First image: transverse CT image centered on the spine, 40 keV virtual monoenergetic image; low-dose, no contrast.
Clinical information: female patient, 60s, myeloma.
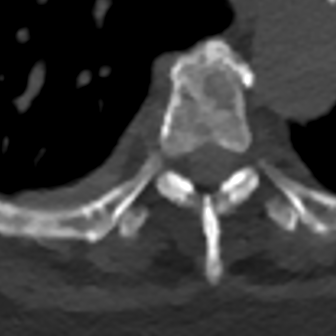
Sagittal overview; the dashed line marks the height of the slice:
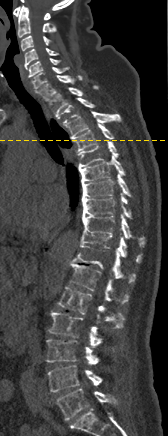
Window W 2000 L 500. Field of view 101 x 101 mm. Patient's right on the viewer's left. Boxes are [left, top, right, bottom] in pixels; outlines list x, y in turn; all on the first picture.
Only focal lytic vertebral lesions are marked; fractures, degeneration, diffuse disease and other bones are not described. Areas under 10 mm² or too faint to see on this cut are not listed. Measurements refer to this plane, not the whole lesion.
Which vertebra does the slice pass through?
Levels in the slice: T4 and T5.
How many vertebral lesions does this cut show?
One focal lytic lesion.
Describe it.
- Focal lytic lesion, 12 x 8 mm, at [203, 71, 232, 109].